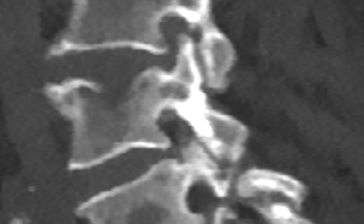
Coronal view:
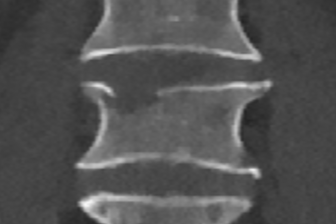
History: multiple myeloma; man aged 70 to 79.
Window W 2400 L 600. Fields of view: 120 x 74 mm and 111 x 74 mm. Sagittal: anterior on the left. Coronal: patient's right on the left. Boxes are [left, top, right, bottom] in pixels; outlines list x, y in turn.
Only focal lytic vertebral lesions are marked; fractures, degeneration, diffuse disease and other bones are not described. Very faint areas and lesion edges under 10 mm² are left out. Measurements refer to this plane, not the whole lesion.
Spine CT, one level in sagittal and coronal reformats, 40 keV virtual monoenergetic image; low-dose technique without contrast.
Region: lumbar spine.
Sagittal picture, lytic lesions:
15 x 7 mm osteolytic lesion, at [79, 88, 124, 109]. Partly visible osteolytic lesion, at [129, 206, 161, 223].
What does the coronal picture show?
Osteolytic lesion, 17 x 7 mm, at [104, 92, 156, 113]. Osteolytic lesion, 6 x 5 mm, at [208, 205, 222, 220].
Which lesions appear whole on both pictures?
Sagittal [79, 88, 124, 109] matches coronal [104, 92, 156, 113]; AP 15 mm, transverse 17 mm, craniocaudal 7 mm.